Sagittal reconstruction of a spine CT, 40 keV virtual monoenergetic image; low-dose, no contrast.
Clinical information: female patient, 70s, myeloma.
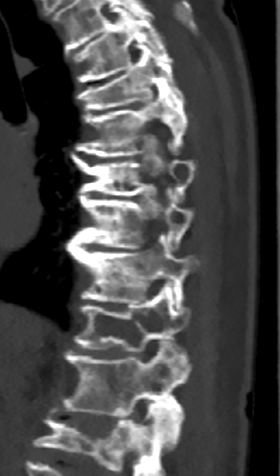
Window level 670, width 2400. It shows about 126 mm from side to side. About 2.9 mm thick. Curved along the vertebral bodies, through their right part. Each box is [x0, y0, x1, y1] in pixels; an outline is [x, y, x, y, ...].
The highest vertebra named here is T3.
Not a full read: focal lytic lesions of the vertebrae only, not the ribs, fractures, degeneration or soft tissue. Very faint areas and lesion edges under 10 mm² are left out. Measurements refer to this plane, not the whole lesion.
Levels shown: T3 to L2.
Spine lesions on this image:
| Label | Size on this cut | Position |
|---|---|---|
| focal osteolytic lesion | 6 x 4 mm | [135, 139, 144, 150] |
| focal osteolytic lesion | 5 x 4 mm | [124, 181, 134, 190] |
| focal osteolytic lesion | 34 x 16 mm | outline [148, 311, 154, 311, 160, 317, 166, 317, 163, 320, 162, 329, 151, 332, 147, 331, 138, 320, 134, 322, 141, 334, 138, 346, 129, 344, 119, 336, 101, 335, 96, 340, 93, 338, 94, 323, 99, 314, 127, 320, 132, 319, 133, 315, 137, 313] |
| focal osteolytic lesion | 17 x 11 mm | outline [110, 368, 115, 370, 115, 377, 119, 384, 123, 385, 129, 381, 130, 385, 134, 388, 131, 392, 132, 395, 129, 401, 124, 400, 123, 392, 119, 393, 116, 397, 110, 395, 109, 385, 107, 383, 107, 372] |